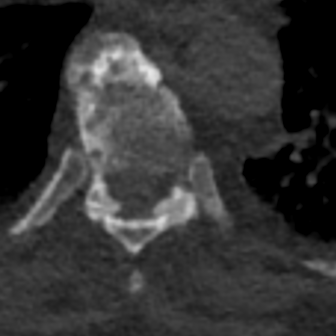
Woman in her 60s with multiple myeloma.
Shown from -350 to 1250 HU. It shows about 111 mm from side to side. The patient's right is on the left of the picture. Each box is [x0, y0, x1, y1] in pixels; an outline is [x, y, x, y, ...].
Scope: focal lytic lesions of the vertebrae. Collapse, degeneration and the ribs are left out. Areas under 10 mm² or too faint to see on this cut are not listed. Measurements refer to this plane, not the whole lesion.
Axial CT slice, enlarged on the vertebra, standard (polyenergetic) image; non-contrast, dual-layer spectral CT.
Region: thoracic spine.
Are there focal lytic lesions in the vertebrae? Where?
No focal lytic lesion is marked on this image.